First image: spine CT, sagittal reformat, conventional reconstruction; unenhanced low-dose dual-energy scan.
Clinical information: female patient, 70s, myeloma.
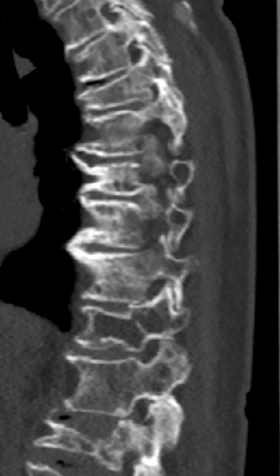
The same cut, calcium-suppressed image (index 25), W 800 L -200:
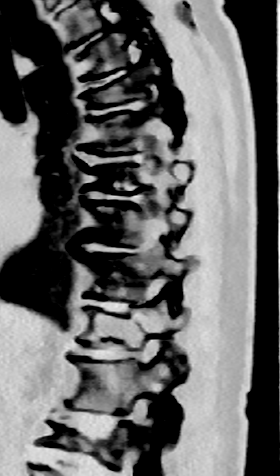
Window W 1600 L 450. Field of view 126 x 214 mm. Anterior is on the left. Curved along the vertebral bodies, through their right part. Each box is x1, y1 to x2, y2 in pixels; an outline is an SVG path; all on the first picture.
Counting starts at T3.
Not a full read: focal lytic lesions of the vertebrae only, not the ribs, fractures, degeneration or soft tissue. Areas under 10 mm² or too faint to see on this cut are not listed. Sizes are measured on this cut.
Levels shown: T3 to L2.
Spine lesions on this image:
6 mm osteolytic lesion, at x1=135 y1=139 x2=144 y2=150. Osteolytic lesion, 5 mm, at x1=124 y1=181 x2=134 y2=190. Osteolytic lesion, 34 mm, outline M148 311H154L160 317H166L163 320L162 329L151 332L147 331L138 320L134 322L141 334L138 346L129 344L119 336L101 335L96 340L93 338L94 323L99 314L127 320L132 319L133 315L137 313Z; mean about 10 HU. 17 mm osteolytic lesion, outline M110 368L115 370V377L119 384L123 385L129 381L130 385L134 388L131 392L132 395L129 401L124 400L123 392L119 393L116 397L110 395L109 385L107 383V372Z; mean about 70 HU.
Total: four osteolytic lesions. The largest measures 34 mm.